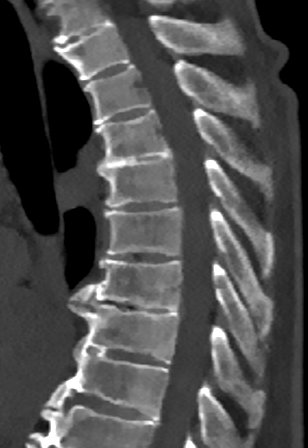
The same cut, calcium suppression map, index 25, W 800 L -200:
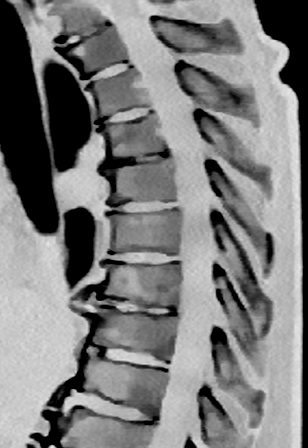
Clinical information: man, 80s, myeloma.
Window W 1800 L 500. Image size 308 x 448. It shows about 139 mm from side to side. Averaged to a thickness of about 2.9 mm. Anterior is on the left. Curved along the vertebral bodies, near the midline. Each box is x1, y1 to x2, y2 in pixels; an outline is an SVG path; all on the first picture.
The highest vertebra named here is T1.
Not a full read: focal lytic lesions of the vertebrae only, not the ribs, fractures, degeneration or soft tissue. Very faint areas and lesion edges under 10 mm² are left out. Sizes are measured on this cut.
First image: spine CT, sagittal reformat, 40 keV virtual monoenergetic image; non-contrast, dual-layer spectral CT.
Levels shown: T1 to T10.
Lesions:
0.5 x 0.3 cm lytic lesion, at x1=74 y1=47 x2=85 y2=54.
In all, one lytic lesion on this image.